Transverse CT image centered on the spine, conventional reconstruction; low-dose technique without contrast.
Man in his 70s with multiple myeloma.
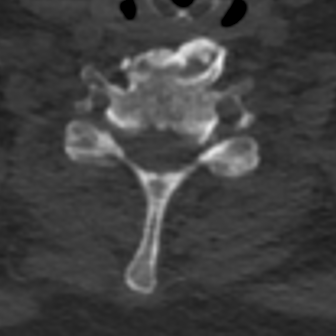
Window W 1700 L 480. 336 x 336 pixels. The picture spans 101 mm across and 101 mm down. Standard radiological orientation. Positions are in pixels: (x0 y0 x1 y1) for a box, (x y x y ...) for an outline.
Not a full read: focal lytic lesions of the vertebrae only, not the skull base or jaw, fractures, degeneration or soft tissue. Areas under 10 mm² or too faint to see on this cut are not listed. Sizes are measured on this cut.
The slice lies in the cervical spine.
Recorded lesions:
No focal lytic lesion is marked on this image.